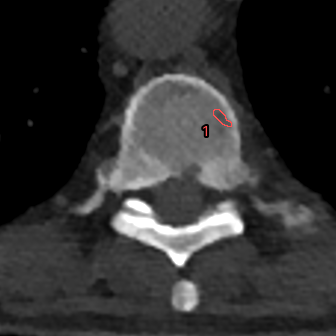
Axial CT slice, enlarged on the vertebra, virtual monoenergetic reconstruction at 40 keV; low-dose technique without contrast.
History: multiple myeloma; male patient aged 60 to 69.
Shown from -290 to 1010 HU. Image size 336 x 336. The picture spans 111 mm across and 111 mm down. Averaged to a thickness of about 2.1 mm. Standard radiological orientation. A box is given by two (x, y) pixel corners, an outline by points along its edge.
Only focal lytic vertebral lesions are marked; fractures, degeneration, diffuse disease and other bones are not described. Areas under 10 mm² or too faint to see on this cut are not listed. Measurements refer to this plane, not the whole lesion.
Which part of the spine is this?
Thoracic spine.
Vertebra: (113, 74)-(242, 266).
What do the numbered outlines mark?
1. 7 by 2 mm focal osteolytic lesion, at (214, 110)-(230, 125).